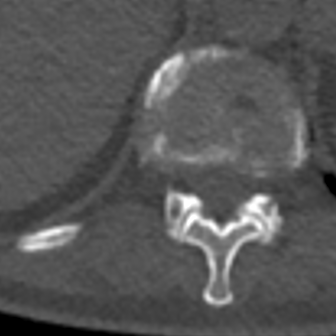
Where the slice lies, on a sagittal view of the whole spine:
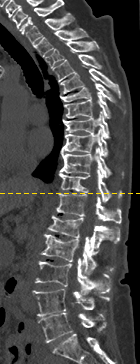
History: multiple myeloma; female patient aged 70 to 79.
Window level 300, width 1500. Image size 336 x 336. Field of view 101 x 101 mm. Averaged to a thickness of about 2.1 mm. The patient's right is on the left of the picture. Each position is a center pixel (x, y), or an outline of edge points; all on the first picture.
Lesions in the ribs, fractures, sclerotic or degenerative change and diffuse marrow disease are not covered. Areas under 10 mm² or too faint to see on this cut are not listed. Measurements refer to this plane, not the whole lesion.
First image: axial CT of the spine, zoomed in, conventional image; low-dose technique without contrast.
Levels in the slice: T11 and T12.
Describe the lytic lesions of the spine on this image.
No lytic lesion was outlined on this cut.